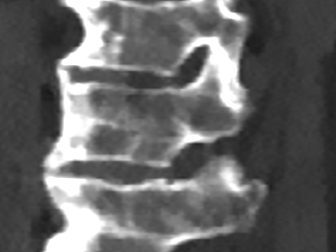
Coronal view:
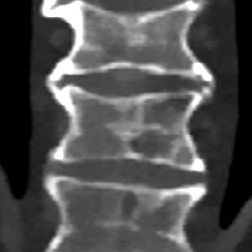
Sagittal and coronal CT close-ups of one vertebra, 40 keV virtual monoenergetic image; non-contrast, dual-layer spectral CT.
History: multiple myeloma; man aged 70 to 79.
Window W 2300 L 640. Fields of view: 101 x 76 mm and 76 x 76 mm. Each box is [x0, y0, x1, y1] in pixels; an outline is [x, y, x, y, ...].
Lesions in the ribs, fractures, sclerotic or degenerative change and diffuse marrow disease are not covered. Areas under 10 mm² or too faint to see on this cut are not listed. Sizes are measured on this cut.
The pictures show the thoracic spine.
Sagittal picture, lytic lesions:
| Finding | Size | Location |
|---|---|---|
| focal osteolytic lesion | 1.0 x 0.8 cm | [93, 127, 124, 154] |
| focal osteolytic lesion | 0.4 x 0.3 cm | [127, 93, 140, 104] |
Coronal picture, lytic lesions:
| Label | Size on this cut | Position |
|---|---|---|
| focal osteolytic lesion | 1.3 x 0.7 cm | [131, 133, 172, 156] |
| focal osteolytic lesion | 0.6 x 0.3 cm | [167, 98, 185, 108] |
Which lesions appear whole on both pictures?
The lesion at [93, 127, 124, 154] (sagittal) is the one at [131, 133, 172, 156] (coronal): 9 mm front to back, 12 mm side to side, 8 mm tall.
The lesion at [127, 93, 140, 104] (sagittal) is the one at [167, 98, 185, 108] (coronal): 4 mm front to back, 6 mm side to side, 3 mm tall.